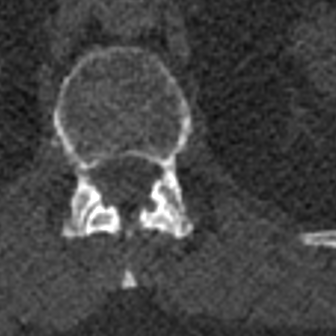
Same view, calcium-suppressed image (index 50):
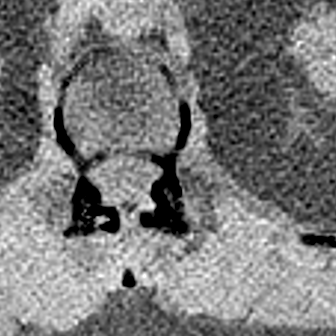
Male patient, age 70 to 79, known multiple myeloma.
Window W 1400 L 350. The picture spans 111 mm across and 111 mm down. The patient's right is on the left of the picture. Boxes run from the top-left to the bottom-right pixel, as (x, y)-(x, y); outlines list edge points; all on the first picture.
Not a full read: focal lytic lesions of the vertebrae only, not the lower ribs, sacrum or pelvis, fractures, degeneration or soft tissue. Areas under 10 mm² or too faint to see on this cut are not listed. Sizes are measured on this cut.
Top picture: spine CT, axial close-up, standard (polyenergetic) image; low-dose technique without contrast.
The slice lies in the thoracic and lumbar spine.
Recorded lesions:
No lytic lesion is recorded on this cut.